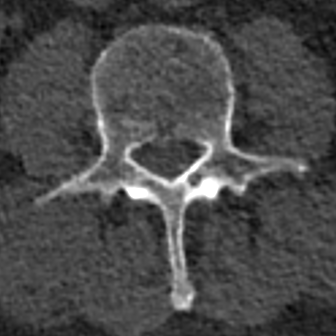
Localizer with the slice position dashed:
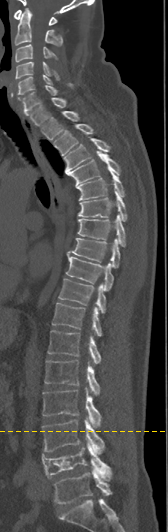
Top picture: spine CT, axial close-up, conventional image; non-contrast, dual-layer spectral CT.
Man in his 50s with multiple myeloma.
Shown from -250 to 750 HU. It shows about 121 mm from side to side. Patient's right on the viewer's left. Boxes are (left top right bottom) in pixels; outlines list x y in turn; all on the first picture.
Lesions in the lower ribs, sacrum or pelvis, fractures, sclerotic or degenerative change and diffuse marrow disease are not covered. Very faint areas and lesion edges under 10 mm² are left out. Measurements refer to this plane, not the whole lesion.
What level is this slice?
Level: L3.
L3 lies at (40 25 305 309).
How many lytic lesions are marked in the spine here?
Two focal lytic lesions.
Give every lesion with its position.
10 mm focal lytic lesion, at (106 94 130 114); about 10 HU inside.
14 mm focal lytic lesion, at (188 82 224 105); about 20 HU inside.